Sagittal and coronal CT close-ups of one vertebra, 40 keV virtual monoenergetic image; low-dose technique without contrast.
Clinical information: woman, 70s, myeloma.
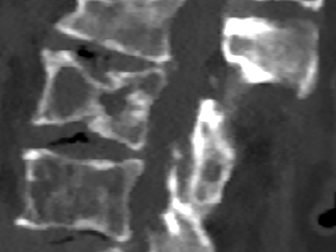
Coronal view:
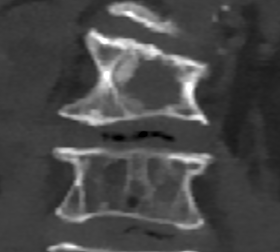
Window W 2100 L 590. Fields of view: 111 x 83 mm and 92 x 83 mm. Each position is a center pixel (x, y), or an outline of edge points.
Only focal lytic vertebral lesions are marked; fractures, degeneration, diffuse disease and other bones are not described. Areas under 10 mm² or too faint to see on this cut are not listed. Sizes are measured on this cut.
Lumbar spine.
The pictures are centered on L2. Neighbors in view: L1, L3 and L4.
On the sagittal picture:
| Label | Size on this cut | Position |
|---|---|---|
| lytic lesion | 17 x 12 mm | seen as 3 separate areas, of which the first was measured, center (69, 91), center (115, 102) and center (149, 81) |
| lytic lesion | 20 x 11 mm | seen as 4 separate areas, of which the first was measured, outline (47, 159) (57, 162) (61, 168) (71, 165) (72, 173) (66, 182) (53, 190) (46, 198) (43, 207) (45, 218) (41, 218) (34, 204) (32, 184) (37, 180) (35, 171) (41, 162), center (114, 185), center (115, 212) and center (56, 213) |
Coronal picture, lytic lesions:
| Label | Size on this cut | Position |
|---|---|---|
| lytic lesion | 19 x 17 mm | center (152, 84) |
| lytic lesion | 23 x 18 mm | seen as 3 separate areas, of which the first was measured, center (114, 184), outline (151, 158) (158, 160) (158, 171) (155, 175) (155, 181) (158, 184) (164, 183) (168, 177) (173, 177) (178, 182) (176, 194) (169, 201) (154, 197) (156, 186) (147, 173) (147, 161) and center (74, 197) |